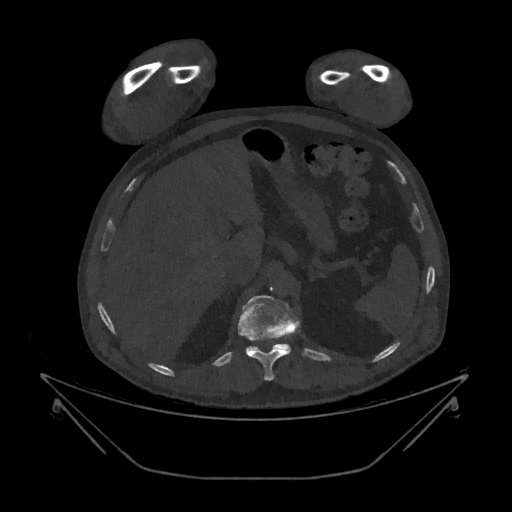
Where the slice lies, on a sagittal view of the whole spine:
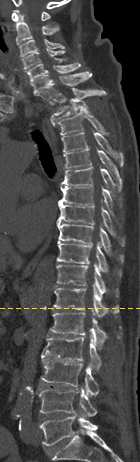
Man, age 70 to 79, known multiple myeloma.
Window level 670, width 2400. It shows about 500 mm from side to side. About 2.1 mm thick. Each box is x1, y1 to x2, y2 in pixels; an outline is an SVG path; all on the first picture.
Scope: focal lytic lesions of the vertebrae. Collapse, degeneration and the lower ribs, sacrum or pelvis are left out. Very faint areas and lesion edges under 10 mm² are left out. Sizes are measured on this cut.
Top picture: transverse CT image of the body, 40 keV virtual monoenergetic image; non-contrast, dual-layer spectral CT.
The slice cuts parts of T12 and L1.
T12 lies at x1=238 y1=296 x2=298 y2=380.
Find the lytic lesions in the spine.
No lytic lesion is recorded on this cut.